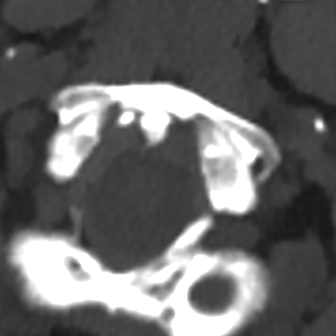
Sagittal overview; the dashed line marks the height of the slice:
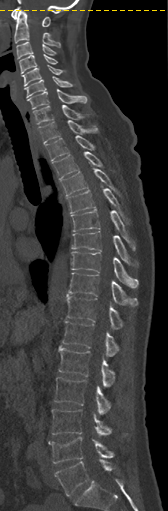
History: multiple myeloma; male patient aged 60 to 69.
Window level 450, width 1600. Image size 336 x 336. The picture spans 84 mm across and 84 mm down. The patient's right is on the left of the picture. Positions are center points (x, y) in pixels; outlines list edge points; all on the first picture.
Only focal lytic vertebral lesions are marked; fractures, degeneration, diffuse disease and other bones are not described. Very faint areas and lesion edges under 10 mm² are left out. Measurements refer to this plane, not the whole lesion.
First image: axial CT of the spine, zoomed in, 40 keV virtual monoenergetic image; low-dose, no contrast.
The slice cuts parts of C1 and C2.
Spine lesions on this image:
No lytic lesion was outlined on this cut.